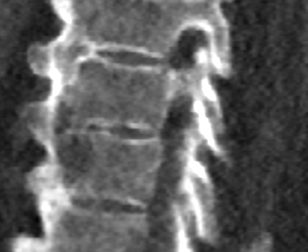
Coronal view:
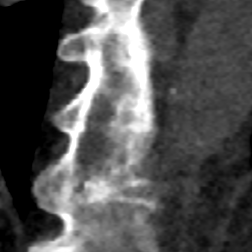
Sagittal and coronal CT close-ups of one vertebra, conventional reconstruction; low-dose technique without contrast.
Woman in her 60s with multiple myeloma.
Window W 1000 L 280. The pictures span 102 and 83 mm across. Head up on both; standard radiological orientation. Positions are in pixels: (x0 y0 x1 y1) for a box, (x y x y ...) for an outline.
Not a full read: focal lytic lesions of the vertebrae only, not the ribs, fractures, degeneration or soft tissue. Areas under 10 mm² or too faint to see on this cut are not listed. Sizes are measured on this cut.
Thoracic spine.
The pictures are centered on T9. Neighbors in view: T8, T10 and T11.
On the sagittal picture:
[{"label": "focal lytic lesion", "size": "5 mm", "location": "(85 12 100 24)"},
{"label": "focal lytic lesion", "size": "10 mm", "location": "(54 103 73 131)"},
{"label": "focal lytic lesion", "size": "12 mm", "location": "(57 136 91 171)"}]
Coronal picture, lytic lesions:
[{"label": "focal lytic lesion", "size": "9 mm", "location": "(90 96 113 122)"},
{"label": "focal lytic lesion", "size": "14 mm", "location": "(79 127 111 168)"}]
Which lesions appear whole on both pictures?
Sagittal (54 103 73 131) matches coronal (90 96 113 122); AP 6 mm, transverse 8 mm, craniocaudal 9 mm.
The lesion at (57 136 91 171) (sagittal) is the one at (79 127 111 168) (coronal): 11 mm front to back, 11 mm side to side, 14 mm tall.